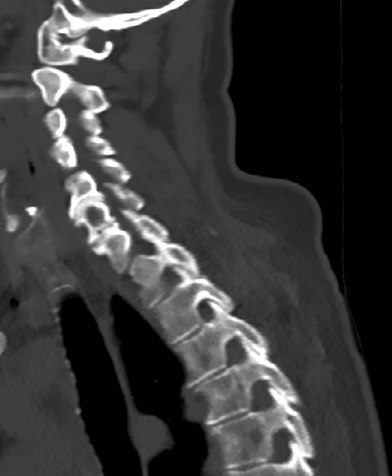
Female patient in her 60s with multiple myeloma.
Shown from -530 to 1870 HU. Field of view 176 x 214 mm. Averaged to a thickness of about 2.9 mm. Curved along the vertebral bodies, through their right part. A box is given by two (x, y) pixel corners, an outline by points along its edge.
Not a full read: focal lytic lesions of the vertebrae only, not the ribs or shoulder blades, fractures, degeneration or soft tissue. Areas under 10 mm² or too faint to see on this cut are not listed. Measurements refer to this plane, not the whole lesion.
Spine CT, sagittal reformat, monoenergetic 40 keV image; unenhanced low-dose dual-energy scan.
Levels shown: C1 to T6.
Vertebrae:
C1: (38, 20)-(111, 65)
C2: (32, 67)-(109, 112)
C3: (45, 108)-(101, 140)
C4: (51, 135)-(115, 167)
C5: (66, 159)-(128, 218)
C6: (75, 184)-(143, 244)
C7: (94, 210)-(167, 272)
T1: (129, 242)-(200, 306)
T2: (158, 267)-(233, 343)
T3: (178, 303)-(269, 383)
T4: (198, 343)-(298, 423)
T5: (211, 388)-(313, 467)
T6: (227, 443)-(313, 475)
Findings:
| Label | Size on this cut | Position |
|---|---|---|
| lytic lesion | 8 x 6 mm | (87, 207)-(102, 224) |
| lytic lesion | 9 x 6 mm | (195, 350)-(209, 366) |
| lytic lesion | 7 x 5 mm | (251, 430)-(261, 443) |